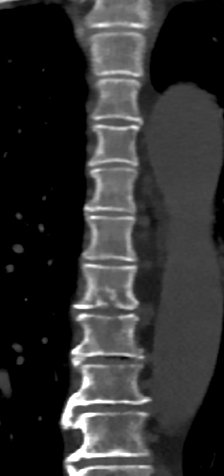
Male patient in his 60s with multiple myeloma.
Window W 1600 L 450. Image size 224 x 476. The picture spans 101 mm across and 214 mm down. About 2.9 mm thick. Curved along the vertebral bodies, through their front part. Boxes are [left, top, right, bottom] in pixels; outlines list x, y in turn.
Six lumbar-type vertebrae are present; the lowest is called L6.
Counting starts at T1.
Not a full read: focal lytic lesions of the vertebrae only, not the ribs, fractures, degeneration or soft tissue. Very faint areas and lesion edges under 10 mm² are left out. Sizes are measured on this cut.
Coronal reconstruction of a spine CT, 40 keV virtual monoenergetic image; low-dose, no contrast.
Levels shown: T1 to T11.
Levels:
T1: [85, 0, 149, 27]; T2: [91, 32, 145, 75]; T3: [91, 79, 140, 121]; T4: [90, 125, 138, 164]; T5: [85, 168, 136, 211]; T6: [82, 216, 134, 259]; T7: [74, 264, 136, 309]; T8: [72, 314, 142, 364]; T9: [63, 362, 148, 418]; T10: [63, 412, 149, 460]; T11: [67, 467, 151, 475]
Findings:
- 9 mm lytic lesion, in 2 parts (size of the first), [98, 292, 115, 302] and [118, 292, 126, 301].
- 7 mm lytic lesion, at [108, 317, 121, 330].